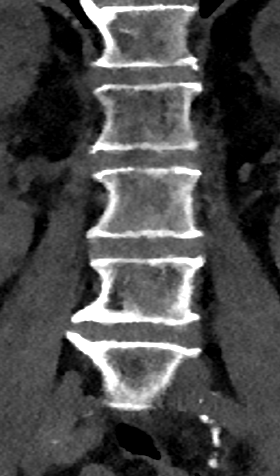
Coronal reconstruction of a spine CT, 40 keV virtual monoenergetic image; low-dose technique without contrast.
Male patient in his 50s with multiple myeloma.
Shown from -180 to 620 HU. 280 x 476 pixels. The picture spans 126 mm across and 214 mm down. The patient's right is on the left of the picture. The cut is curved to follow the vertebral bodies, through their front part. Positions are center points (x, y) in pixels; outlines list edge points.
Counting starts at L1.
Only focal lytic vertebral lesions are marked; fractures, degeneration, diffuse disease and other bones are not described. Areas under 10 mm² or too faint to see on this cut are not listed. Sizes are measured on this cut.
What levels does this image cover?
Vertebrae in view: L1 to L5.
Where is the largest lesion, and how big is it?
18 x 12 mm focal osteolytic lesion, in 2 parts (size of the first), outline (121, 13) (126, 13) (131, 17) (133, 26) (122, 23) (118, 29) (121, 32) (129, 34) (138, 41) (127, 52) (121, 51) (117, 46) (117, 41) (108, 31) (108, 26) (117, 15) and center (146, 31).
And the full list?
18 x 12 mm focal osteolytic lesion, in 2 parts (size of the first), outline (121, 13) (126, 13) (131, 17) (133, 26) (122, 23) (118, 29) (121, 32) (129, 34) (138, 41) (127, 52) (121, 51) (117, 46) (117, 41) (108, 31) (108, 26) (117, 15) and center (146, 31).
13 x 8 mm focal osteolytic lesion, at center (113, 296).
16 x 12 mm focal osteolytic lesion, at center (167, 283).
15 x 11 mm focal osteolytic lesion, at center (129, 365).